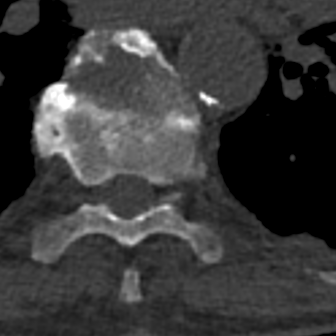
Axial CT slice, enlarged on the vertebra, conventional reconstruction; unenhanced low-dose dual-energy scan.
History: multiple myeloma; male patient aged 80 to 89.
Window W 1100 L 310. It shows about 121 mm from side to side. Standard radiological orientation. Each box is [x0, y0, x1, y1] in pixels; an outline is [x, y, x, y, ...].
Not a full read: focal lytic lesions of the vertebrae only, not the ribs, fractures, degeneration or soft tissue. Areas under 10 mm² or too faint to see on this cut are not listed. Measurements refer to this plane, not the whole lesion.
Region: thoracic spine.
Vertebra: [32, 30, 221, 260].
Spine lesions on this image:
No focal lytic lesion is marked on this image.